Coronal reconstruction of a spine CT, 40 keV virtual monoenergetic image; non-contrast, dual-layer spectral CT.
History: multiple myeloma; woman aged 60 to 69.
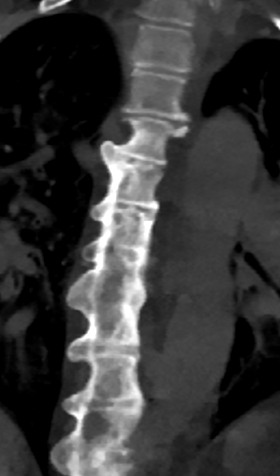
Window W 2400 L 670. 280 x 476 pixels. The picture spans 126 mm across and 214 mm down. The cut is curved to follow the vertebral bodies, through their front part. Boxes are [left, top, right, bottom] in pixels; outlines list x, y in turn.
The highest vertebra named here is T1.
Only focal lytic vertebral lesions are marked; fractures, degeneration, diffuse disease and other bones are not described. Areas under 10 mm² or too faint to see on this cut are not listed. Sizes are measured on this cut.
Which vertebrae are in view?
The image shows T1 to T11.
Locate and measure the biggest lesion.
17 x 9 mm osteolytic lesion, at [99, 270, 121, 304].
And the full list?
17 x 9 mm osteolytic lesion, at [99, 270, 121, 304].
14 x 11 mm osteolytic lesion, at [83, 409, 108, 440].